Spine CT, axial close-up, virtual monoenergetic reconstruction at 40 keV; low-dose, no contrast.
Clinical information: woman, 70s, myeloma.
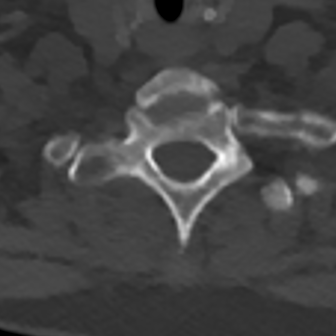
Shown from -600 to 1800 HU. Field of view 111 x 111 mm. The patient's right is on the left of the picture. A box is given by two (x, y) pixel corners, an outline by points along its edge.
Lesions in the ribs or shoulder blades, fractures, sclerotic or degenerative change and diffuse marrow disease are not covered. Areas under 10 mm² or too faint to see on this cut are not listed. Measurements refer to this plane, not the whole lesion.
Region: cervical and thoracic spine.
Vertebra: (68, 103)-(251, 241).
Findings:
No focal lytic lesion is marked on this image.